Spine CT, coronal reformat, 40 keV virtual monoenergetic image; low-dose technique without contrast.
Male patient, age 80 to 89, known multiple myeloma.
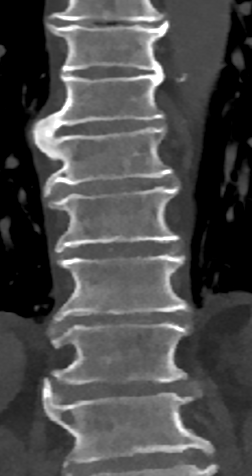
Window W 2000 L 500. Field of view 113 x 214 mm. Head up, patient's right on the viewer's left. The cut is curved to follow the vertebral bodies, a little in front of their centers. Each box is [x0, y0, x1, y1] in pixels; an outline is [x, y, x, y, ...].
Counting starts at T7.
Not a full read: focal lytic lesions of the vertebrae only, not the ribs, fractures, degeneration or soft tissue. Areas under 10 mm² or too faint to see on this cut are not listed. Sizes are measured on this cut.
Levels shown: T7 to L3.
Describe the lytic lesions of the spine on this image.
| Label | Size on this cut | Position |
|---|---|---|
| focal lytic lesion | 5 by 4 mm | [139, 143, 147, 151] |
| focal lytic lesion | 7 by 6 mm | [61, 411, 73, 424] |